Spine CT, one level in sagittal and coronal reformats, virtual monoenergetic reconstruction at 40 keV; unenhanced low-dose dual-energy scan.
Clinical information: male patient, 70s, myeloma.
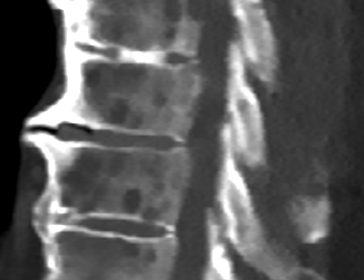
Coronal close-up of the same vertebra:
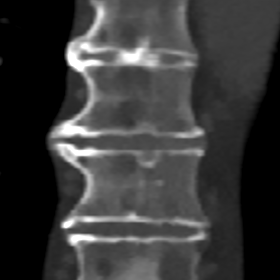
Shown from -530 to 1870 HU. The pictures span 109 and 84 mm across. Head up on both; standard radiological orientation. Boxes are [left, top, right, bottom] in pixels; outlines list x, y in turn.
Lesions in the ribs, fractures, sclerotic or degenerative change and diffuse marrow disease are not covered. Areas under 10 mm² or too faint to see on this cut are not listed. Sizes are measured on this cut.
The pictures show the thoracic spine.
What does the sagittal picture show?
[{"label": "osteolytic lesion", "size": "0.8 x 0.6 cm", "location": "[101, 19, 125, 40]"},
{"label": "osteolytic lesion", "size": "partly visible", "location": "[162, 0, 180, 23]"},
{"label": "osteolytic lesion", "size": "partly visible", "location": "[188, 0, 200, 18]"},
{"label": "osteolytic lesion", "size": "1.8 x 1.1 cm", "location": "seen as 2 separate areas, of which the first was measured, outline [102, 63, 114, 68, 126, 64, 130, 68, 136, 67, 144, 72, 137, 80, 130, 83, 122, 82, 112, 88, 98, 104, 91, 96, 86, 73] and [110, 99, 128, 122]"},
{"label": "osteolytic lesion", "size": "1.8 x 1.4 cm", "location": "[61, 151, 106, 212]"},
{"label": "osteolytic lesion", "size": "0.7 x 0.4 cm", "location": "[110, 153, 122, 173]"},
{"label": "osteolytic lesion", "size": "0.7 x 0.5 cm", "location": "[123, 189, 140, 212]"}]
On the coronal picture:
[{"label": "osteolytic lesion", "size": "0.8 x 0.7 cm", "location": "[115, 22, 141, 46]"},
{"label": "osteolytic lesion", "size": "2.0 x 1.2 cm", "location": "[110, 67, 151, 127]"},
{"label": "osteolytic lesion", "size": "0.6 x 0.4 cm", "location": "[116, 157, 135, 171]"},
{"label": "osteolytic lesion", "size": "partly visible", "location": "[97, 258, 112, 279]"},
{"label": "osteolytic lesion", "size": "partly visible", "location": "[159, 246, 190, 279]"}]
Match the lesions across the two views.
The lesion at [101, 19, 125, 40] (sagittal) is the one at [115, 22, 141, 46] (coronal): 7 mm front to back, 8 mm side to side, 7 mm tall.
Sagittal [110, 153, 122, 173] matches coronal [116, 157, 135, 171]; AP 4 mm, transverse 6 mm, craniocaudal 6 mm.